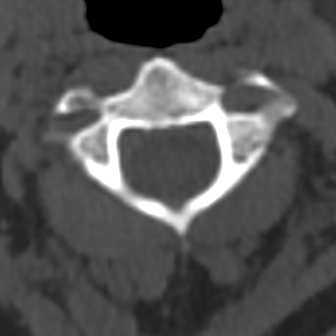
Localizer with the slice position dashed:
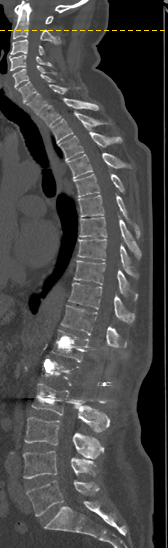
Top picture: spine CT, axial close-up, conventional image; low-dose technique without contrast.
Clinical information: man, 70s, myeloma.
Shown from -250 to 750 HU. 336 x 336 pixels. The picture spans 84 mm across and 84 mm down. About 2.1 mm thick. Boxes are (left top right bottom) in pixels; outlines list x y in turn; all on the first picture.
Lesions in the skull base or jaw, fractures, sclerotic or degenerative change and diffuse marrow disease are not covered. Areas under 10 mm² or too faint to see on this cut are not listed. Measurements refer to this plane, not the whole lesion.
This is C2.
Vertebra: (57 58 294 231).
Lesions:
No lytic lesion is recorded on this cut.